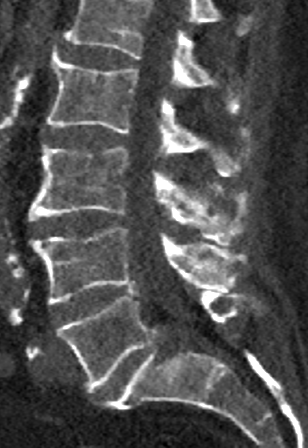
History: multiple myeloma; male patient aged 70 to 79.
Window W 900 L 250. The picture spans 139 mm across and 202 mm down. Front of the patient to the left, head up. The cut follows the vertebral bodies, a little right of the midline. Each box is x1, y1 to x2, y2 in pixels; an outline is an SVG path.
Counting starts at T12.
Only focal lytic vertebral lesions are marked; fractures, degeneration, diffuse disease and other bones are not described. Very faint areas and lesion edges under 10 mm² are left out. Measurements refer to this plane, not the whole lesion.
Spine CT, sagittal reformat, conventional reconstruction; unenhanced low-dose dual-energy scan.
Vertebrae in view: T12 to L5.
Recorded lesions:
- Lytic lesion, 5 x 3 mm, at x1=72 y1=93 x2=81 y2=101.
- Lytic lesion, 20 x 16 mm, at x1=92 y1=317 x2=132 y2=356.